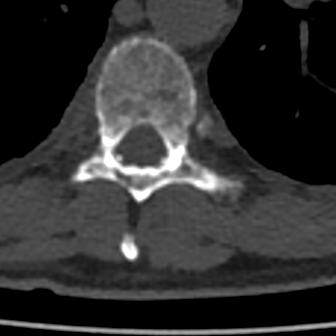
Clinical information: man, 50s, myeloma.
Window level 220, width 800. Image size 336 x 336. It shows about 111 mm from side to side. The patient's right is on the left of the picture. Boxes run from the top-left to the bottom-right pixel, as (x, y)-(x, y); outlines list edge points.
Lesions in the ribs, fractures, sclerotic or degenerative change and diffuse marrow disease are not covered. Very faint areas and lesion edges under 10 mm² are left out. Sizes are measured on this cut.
Axial CT of the spine, zoomed in, 80 keV virtual monoenergetic image; low-dose technique without contrast.
Region: thoracic spine.
Levels in the slice: T6 and T7.
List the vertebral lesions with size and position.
[{"label": "lytic lesion", "size": "6 mm", "location": "(117, 99)-(133, 112)"},
{"label": "lytic lesion", "size": "5 mm", "location": "(128, 45)-(142, 58)"},
{"label": "lytic lesion", "size": "8 mm", "location": "(152, 89)-(177, 100)"}]